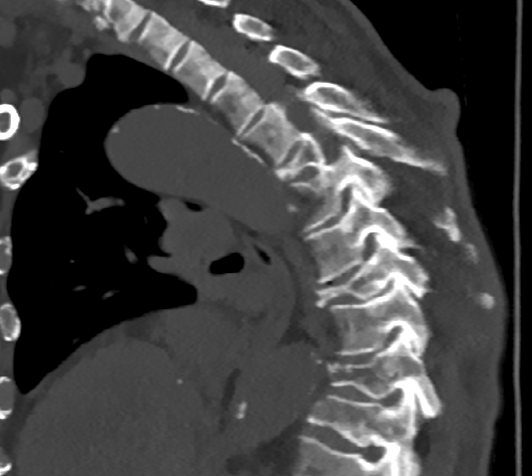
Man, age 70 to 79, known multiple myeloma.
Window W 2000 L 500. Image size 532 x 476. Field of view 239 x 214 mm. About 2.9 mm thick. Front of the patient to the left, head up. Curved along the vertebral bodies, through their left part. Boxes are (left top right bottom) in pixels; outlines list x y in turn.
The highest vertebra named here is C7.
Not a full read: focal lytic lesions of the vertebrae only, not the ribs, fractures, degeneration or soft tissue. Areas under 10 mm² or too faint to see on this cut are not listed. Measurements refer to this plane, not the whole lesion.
Sagittal CT reformat of the spine, virtual monoenergetic reconstruction at 40 keV; low-dose technique without contrast.
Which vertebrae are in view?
Vertebrae in view: C7 to L1.
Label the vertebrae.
C7: (77 0 98 8); T1: (103 0 147 38); T2: (139 0 228 68); T3: (174 14 272 98); T4: (211 46 320 133); T5: (244 82 386 164); T6: (276 113 440 178); T7: (294 150 460 239); T8: (307 188 412 281); T9: (318 236 492 306); T10: (331 281 427 354); T11: (328 332 440 417); T12: (308 387 419 475); L1: (294 438 401 475)
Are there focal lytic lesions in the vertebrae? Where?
- 6 by 5 mm lytic lesion, at (109 8 121 20).
- 9 by 5 mm lytic lesion, at (222 95 234 112).
- 6 by 4 mm lytic lesion, at (352 279 364 288).
- 24 by 11 mm lytic lesion, outline (379 361 382 365 381 369 375 369 373 372 383 381 374 382 372 386 364 384 362 376 359 376 357 379 331 379 333 373 338 370 351 372 353 369 374 368).
- 23 by 10 mm lytic lesion, at (315 399 365 423).
- Partly shown lytic lesion, at (302 466 323 475).